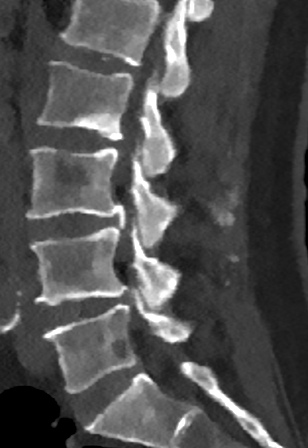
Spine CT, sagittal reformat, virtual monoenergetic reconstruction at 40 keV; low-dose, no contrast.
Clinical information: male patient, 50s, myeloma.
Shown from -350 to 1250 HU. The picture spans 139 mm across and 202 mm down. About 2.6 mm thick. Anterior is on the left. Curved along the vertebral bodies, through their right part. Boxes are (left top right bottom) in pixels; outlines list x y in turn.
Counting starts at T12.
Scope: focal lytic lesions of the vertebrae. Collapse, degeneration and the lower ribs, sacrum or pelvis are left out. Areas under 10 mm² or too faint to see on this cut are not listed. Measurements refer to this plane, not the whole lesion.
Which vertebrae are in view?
Levels shown: T12 to L5.
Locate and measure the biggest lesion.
Osteolytic lesion, 14 mm, outline (61 158 62 164 67 166 69 171 73 170 76 166 80 170 84 170 82 176 75 176 71 179 71 182 64 184 57 180 55 171 57 160).
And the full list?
Osteolytic lesion, 14 mm, outline (61 158 62 164 67 166 69 171 73 170 76 166 80 170 84 170 82 176 75 176 71 179 71 182 64 184 57 180 55 171 57 160).
Osteolytic lesion, 9 mm, at (112 340 126 358).